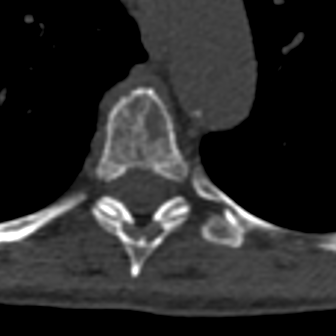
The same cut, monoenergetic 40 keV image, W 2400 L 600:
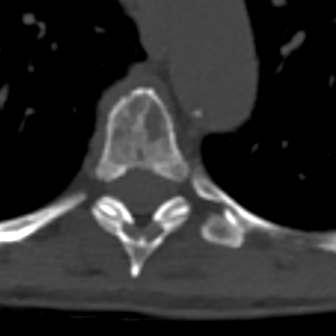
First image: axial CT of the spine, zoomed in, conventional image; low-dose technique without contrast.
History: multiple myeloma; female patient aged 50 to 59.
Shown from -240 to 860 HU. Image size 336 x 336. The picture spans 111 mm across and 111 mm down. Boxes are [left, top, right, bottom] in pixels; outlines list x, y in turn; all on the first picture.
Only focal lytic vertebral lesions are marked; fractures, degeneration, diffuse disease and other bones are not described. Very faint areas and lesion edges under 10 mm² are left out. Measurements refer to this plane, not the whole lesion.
Thoracic spine.
The vertebra's cross-section is at [93, 87, 187, 276].
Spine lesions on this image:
| Label | Size on this cut | Position |
|---|---|---|
| focal osteolytic lesion | 12 x 7 mm | seen as 2 separate areas, of which the first was measured, [143, 103, 163, 140] and [128, 97, 142, 116] |